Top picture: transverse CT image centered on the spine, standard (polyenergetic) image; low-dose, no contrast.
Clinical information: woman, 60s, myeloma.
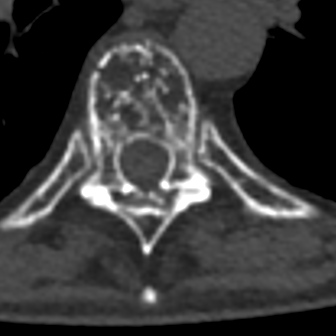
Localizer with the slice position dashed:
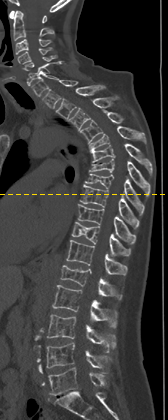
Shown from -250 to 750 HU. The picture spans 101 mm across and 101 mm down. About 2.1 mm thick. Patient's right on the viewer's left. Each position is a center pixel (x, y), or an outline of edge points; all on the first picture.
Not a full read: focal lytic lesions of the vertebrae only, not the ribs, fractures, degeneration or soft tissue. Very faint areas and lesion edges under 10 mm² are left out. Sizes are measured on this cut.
The slice cuts parts of T8 and T9.
Findings:
[{"label": "focal osteolytic lesion", "size": "21 mm", "location": "in 4 parts (size of the first), center (134, 73), center (171, 92), center (105, 102) and center (129, 116)"}]